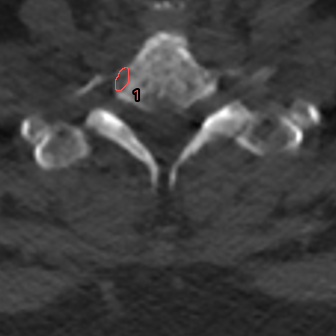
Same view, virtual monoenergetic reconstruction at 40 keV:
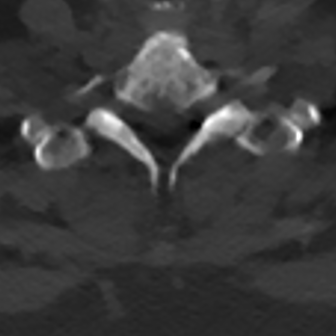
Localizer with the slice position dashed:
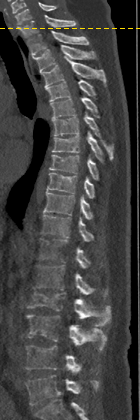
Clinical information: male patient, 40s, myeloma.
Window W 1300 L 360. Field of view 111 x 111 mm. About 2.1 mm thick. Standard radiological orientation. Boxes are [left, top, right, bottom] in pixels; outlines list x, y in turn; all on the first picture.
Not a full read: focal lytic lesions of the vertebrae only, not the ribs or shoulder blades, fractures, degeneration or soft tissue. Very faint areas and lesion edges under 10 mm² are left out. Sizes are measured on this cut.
First image: axial CT of the spine, zoomed in, standard (polyenergetic) image; unenhanced low-dose dual-energy scan.
The slice cuts parts of C7 and T1.
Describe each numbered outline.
1. 8 by 4 mm focal osteolytic lesion, at [116, 68, 127, 89].